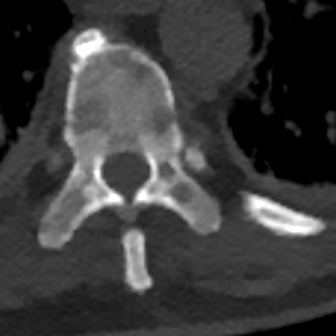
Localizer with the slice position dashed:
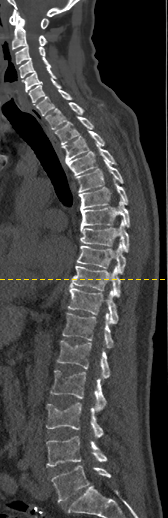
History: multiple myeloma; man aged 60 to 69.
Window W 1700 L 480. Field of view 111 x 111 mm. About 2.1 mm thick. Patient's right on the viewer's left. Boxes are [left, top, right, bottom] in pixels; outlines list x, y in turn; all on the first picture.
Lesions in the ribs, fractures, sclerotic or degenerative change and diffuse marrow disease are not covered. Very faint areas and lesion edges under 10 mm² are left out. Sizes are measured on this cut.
Top picture: spine CT, axial close-up, monoenergetic 40 keV image; low-dose, no contrast.
The slice cuts parts of T9 and T10.
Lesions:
| Finding | Size | Location |
|---|---|---|
| focal lytic lesion | 13 x 10 mm | [74, 99, 105, 134] |
| focal lytic lesion | 5 x 4 mm | [136, 64, 149, 78] |
| focal lytic lesion | 9 x 7 mm | [153, 105, 173, 133] |